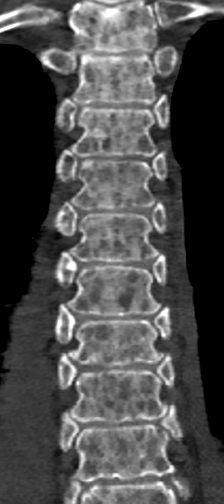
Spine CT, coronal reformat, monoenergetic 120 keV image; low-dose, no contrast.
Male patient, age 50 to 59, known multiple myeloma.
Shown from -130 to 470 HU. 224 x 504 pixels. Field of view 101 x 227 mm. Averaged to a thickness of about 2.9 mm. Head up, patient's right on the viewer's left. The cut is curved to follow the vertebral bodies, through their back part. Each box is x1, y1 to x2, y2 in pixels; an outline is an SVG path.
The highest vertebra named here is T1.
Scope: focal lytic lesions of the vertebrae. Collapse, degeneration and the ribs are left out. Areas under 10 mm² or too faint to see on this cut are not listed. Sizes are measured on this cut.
Levels shown: T1 to T10.
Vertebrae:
T1: x1=68 y1=0 x2=156 y2=52
T2: x1=75 y1=55 x2=156 y2=104
T3: x1=74 y1=108 x2=156 y2=156
T4: x1=73 y1=160 x2=154 y2=208
T5: x1=72 y1=214 x2=156 y2=262
T6: x1=68 y1=266 x2=158 y2=315
T7: x1=72 y1=320 x2=158 y2=365
T8: x1=71 y1=370 x2=164 y2=421
T9: x1=77 y1=424 x2=173 y2=481
T10: x1=81 y1=483 x2=175 y2=503
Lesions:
Focal lytic lesion, 0.9 x 0.4 cm, at x1=126 y1=12 x2=137 y2=28.
Focal lytic lesion, 0.5 x 0.4 cm, at x1=85 y1=68 x2=93 y2=77.
Focal lytic lesion, 0.7 x 0.5 cm, at x1=138 y1=136 x2=149 y2=149.
Focal lytic lesion, 0.5 x 0.2 cm, seen as 2 separate areas, of which the first was measured, x1=115 y1=240 x2=120 y2=251 and x1=142 y1=246 x2=147 y2=256.
Focal lytic lesion, 1.0 x 0.6 cm, seen as 2 separate areas, of which the first was measured, x1=89 y1=286 x2=101 y2=306 and x1=77 y1=299 x2=89 y2=309.
Focal lytic lesion, 1.7 x 0.9 cm, seen as 2 separate areas, of which the first was measured, outline M131 273L136 274L138 279H143L145 285L140 282L131 284L135 290L129 307L126 309L123 306H120L117 300L125 290L124 282Z and x1=141 y1=300 x2=147 y2=310.
Focal lytic lesion, 1.2 x 0.6 cm, at x1=82 y1=326 x2=108 y2=338.
Focal lytic lesion, 1.0 x 0.5 cm, seen as 2 separate areas, of which the first was measured, x1=121 y1=345 x2=141 y2=358 and x1=120 y1=333 x2=131 y2=342.
Focal lytic lesion, 1.0 x 0.6 cm, at x1=119 y1=379 x2=131 y2=400.
Focal lytic lesion, 0.8 x 0.6 cm, seen as 4 separate areas, of which the first was measured, x1=84 y1=461 x2=97 y2=475, x1=156 y1=457 x2=165 y2=469, x1=117 y1=440 x2=128 y2=452 and x1=88 y1=447 x2=100 y2=452.
Focal lytic lesion, partly visible, seen as 2 separate areas, x1=134 y1=491 x2=167 y2=503 and x1=117 y1=495 x2=124 y2=503.